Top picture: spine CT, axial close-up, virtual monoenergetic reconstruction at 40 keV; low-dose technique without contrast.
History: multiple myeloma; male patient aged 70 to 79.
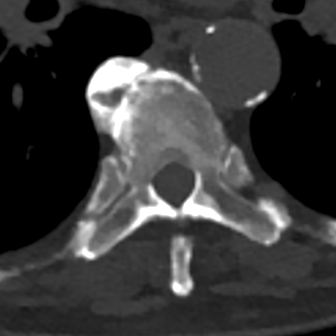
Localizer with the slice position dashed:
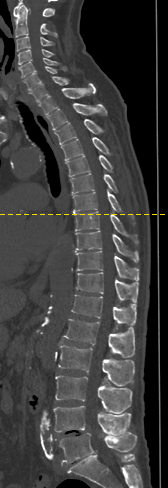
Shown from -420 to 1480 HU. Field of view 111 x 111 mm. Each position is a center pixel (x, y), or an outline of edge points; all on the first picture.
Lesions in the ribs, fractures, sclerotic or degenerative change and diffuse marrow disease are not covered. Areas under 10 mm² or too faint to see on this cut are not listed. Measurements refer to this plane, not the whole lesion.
Levels in the slice: T7 and T8.
Spine lesions on this image:
No focal lytic lesion is marked on this image.